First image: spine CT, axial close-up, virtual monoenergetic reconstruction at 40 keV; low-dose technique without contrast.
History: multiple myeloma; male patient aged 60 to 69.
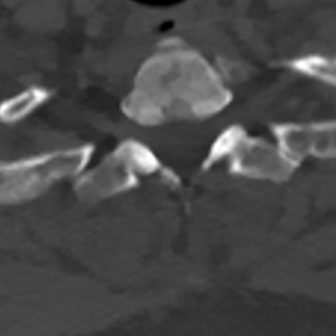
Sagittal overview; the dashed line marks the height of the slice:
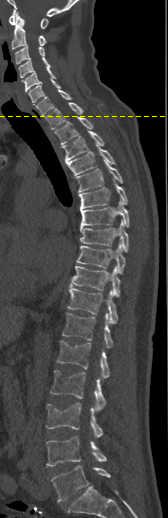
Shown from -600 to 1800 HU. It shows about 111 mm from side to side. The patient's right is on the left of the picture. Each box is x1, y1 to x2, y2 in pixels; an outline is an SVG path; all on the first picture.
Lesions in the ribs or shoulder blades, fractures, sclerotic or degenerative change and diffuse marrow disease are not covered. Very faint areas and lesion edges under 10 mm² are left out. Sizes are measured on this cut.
The slice cuts parts of T1 and T2.
Recorded lesions:
Focal osteolytic lesion, 8 by 5 mm, at x1=161 y1=63 x2=181 y2=83.
In all, one focal osteolytic lesion on this image.